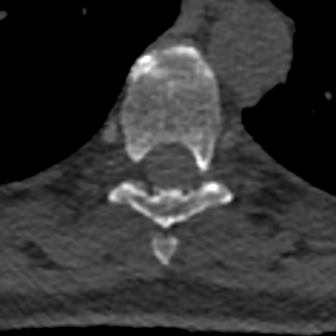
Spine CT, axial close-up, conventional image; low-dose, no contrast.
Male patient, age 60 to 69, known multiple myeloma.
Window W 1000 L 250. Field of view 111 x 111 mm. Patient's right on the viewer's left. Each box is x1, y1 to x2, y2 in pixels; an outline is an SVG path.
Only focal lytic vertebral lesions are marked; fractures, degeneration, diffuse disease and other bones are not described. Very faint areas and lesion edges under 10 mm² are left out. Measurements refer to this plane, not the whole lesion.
The slice lies in the thoracic spine.
The slice cuts parts of T5 and T6.
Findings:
No lytic lesion was outlined on this cut.